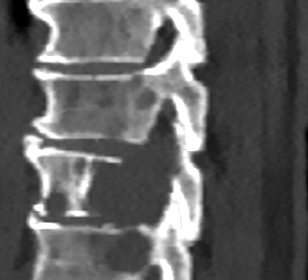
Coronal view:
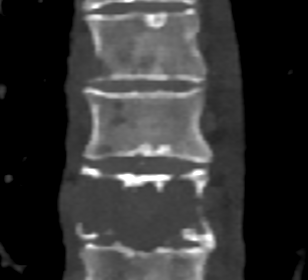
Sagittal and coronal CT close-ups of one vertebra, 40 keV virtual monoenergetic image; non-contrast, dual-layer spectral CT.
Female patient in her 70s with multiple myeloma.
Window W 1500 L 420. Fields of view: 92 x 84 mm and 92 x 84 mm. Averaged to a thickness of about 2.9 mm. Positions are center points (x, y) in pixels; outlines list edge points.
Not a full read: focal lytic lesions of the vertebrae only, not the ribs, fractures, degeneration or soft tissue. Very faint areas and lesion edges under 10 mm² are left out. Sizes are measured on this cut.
Region: thoracic spine.
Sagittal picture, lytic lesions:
8 by 4 mm focal osteolytic lesion, at center (72, 95). Focal osteolytic lesion, 8 by 5 mm, at center (106, 96). Focal osteolytic lesion, 6 by 4 mm, at center (147, 99). Focal osteolytic lesion, 31 by 16 mm, in 2 parts (size of the first), outline (128, 155) (174, 157) (178, 171) (169, 177) (168, 192) (160, 198) (132, 194) (108, 214) (88, 211) (82, 203) (92, 188) (92, 164) (104, 161) (118, 165) and center (55, 205). 18 by 13 mm focal osteolytic lesion, at center (117, 253).
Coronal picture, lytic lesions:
Focal osteolytic lesion, 6 by 5 mm, at center (101, 67). 11 by 6 mm focal osteolytic lesion, outline (115, 101) (120, 102) (120, 113) (126, 121) (110, 133) (104, 133) (99, 128) (114, 117) (112, 103). 36 by 18 mm focal osteolytic lesion, outline (175, 176) (195, 186) (201, 229) (184, 228) (176, 235) (146, 228) (83, 231) (82, 225) (92, 212) (93, 179) (117, 179) (131, 189) (152, 183) (159, 191). Focal osteolytic lesion, partly shown, at center (117, 266).
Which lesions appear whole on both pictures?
The lesion at center (106, 96) (sagittal) is the one at center (112, 117) (coronal): 5 mm front to back, 8 mm side to side, 10 mm tall.